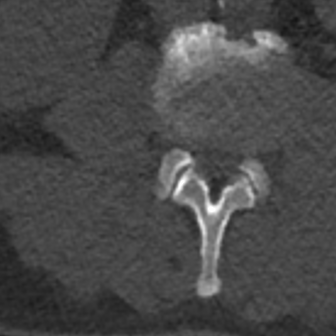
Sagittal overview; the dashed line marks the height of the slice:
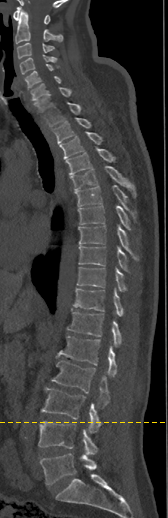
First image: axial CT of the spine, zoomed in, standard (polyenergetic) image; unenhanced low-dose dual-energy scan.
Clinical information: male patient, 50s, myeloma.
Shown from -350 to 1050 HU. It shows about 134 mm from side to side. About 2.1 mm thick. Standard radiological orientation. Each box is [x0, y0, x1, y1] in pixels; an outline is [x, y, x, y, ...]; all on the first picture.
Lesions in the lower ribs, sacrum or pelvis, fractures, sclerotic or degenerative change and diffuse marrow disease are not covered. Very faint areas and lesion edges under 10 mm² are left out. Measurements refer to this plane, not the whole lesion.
Levels in the slice: L3 and L4.
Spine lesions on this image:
No lytic lesion is recorded on this cut.